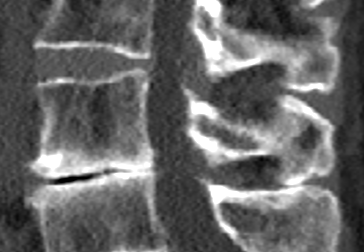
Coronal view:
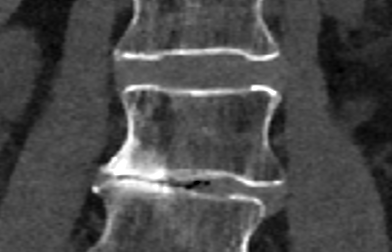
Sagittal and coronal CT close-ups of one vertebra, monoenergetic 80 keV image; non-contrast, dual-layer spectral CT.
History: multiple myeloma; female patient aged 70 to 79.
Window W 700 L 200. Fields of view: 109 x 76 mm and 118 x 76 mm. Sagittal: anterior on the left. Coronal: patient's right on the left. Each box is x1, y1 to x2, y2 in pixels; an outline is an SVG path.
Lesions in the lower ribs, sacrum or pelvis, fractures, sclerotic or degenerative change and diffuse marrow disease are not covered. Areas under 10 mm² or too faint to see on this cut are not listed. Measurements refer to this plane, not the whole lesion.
Region: lumbar spine.
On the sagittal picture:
- Lytic lesion, partly visible, at x1=68 y1=0 x2=100 y2=28.
- Lytic lesion, 1.6 x 0.8 cm, at x1=81 y1=85 x2=108 y2=138.
- Lytic lesion, 0.6 x 0.4 cm, at x1=304 y1=127 x2=317 y2=146.
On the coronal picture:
- Lytic lesion, partly visible, at x1=160 y1=0 x2=179 y2=12.
- Lytic lesion, 1.6 x 0.6 cm, seen as 2 separate areas, of which the first was measured, x1=153 y1=93 x2=174 y2=146 and x1=131 y1=91 x2=146 y2=109.
- Lytic lesion, 0.6 x 0.5 cm, at x1=264 y1=163 x2=281 y2=180.